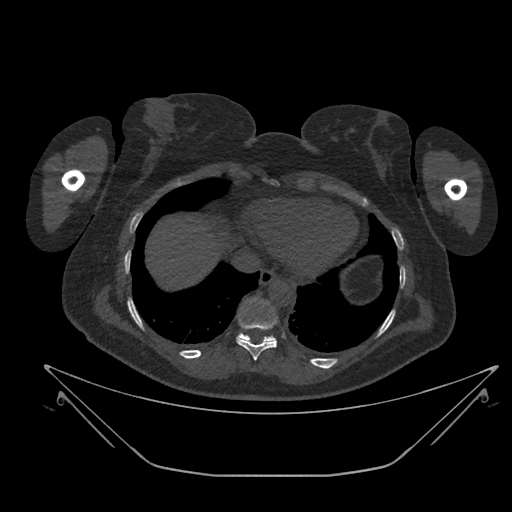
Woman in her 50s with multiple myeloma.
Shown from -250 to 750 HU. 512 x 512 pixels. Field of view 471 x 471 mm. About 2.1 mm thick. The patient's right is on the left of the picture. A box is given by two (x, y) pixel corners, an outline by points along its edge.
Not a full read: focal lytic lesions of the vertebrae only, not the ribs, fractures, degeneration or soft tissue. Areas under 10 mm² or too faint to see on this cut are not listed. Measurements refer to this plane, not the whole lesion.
CT, axial slice, full field of view, conventional reconstruction; low-dose, no contrast.
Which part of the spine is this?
The slice lies in the thoracic spine.
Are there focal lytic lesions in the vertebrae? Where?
No focal lytic lesion is marked on this image.